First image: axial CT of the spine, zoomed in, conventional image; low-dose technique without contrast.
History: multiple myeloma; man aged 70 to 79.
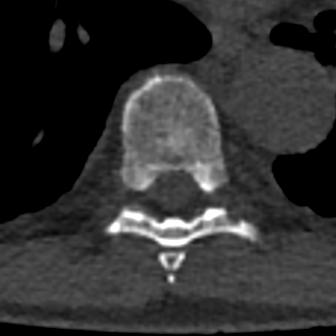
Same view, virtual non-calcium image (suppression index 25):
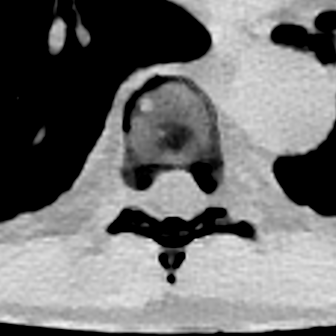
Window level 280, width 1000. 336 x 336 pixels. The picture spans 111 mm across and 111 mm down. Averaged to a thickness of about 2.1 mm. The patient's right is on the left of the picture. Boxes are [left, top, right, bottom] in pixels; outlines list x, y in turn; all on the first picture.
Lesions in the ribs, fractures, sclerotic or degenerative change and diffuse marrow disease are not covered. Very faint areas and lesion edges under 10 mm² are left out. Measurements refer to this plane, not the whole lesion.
The slice lies in the thoracic spine.
The vertebra's cross-section is at [108, 75, 258, 246].
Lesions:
Osteolytic lesion, 5 mm, at [141, 99, 152, 110].
Total: one osteolytic lesion.